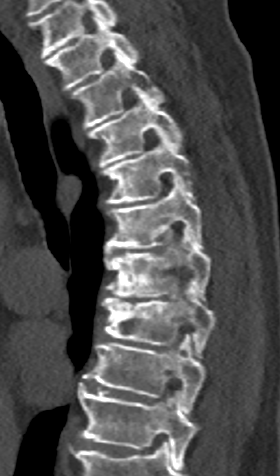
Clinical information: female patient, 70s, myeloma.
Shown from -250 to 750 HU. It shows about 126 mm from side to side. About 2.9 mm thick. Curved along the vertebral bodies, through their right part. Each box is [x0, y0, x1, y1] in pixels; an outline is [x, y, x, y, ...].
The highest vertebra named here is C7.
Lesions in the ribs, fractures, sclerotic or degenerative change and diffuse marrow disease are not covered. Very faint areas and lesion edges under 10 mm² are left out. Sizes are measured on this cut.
Spine CT, sagittal reformat, standard (polyenergetic) image; low-dose, no contrast.
The image shows C7 to T11.
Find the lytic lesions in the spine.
- 9 mm focal osteolytic lesion, at [131, 73, 148, 89].
- 8 mm focal osteolytic lesion, at [121, 319, 135, 333].